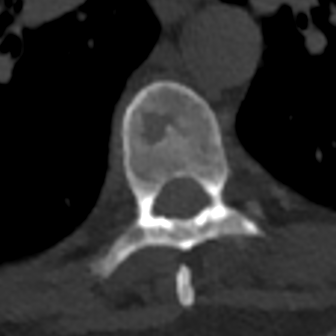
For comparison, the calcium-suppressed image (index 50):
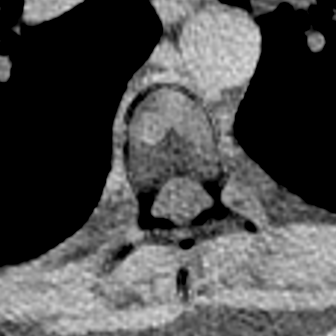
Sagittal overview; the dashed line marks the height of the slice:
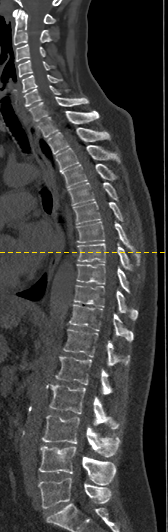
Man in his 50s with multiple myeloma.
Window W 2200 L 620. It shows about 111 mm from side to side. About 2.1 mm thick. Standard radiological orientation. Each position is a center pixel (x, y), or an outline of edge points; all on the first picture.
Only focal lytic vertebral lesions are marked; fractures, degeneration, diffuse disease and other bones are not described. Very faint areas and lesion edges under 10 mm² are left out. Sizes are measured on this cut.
Top picture: spine CT, axial close-up, virtual monoenergetic reconstruction at 40 keV; non-contrast, dual-layer spectral CT.
Levels in the slice: T7 and T8.
Findings:
| Label | Size on this cut | Position |
|---|---|---|
| focal lytic lesion | 1.2 x 1.0 cm | center (157, 128) |